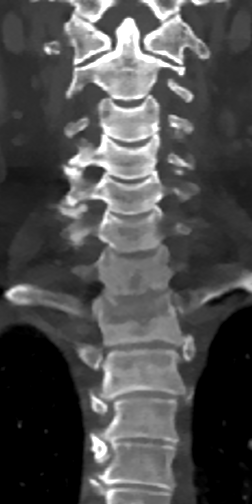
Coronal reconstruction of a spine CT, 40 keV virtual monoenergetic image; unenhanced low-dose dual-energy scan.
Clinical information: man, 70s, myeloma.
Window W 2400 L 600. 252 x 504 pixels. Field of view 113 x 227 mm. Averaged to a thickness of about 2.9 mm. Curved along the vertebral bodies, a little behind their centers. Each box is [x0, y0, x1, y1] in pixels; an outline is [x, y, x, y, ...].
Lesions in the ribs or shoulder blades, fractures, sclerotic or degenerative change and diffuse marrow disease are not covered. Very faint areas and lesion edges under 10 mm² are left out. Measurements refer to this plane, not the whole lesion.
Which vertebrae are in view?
The image shows C1 to T5.
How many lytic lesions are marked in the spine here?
No focal lytic lesion is marked on this image.